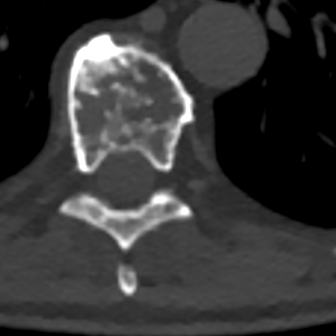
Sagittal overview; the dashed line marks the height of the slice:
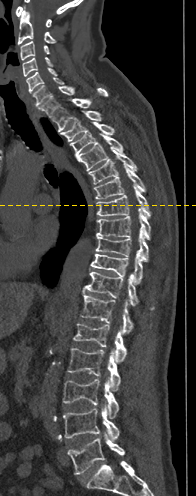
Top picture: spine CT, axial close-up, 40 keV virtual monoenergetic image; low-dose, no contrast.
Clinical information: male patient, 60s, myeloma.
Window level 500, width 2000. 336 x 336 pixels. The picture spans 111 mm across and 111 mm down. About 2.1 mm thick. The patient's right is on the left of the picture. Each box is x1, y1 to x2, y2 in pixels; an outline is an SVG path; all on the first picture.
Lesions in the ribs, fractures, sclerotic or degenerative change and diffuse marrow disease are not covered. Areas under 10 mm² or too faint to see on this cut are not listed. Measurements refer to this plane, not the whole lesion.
Levels in the slice: T6 and T7.
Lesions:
| Label | Size on this cut | Position |
|---|---|---|
| focal osteolytic lesion | 36 mm | seen as 2 separate areas, of which the first was measured, outline M141 62L152 65L159 77L170 80L174 94L171 101L179 104L182 111L161 123L148 117L129 120L125 110L149 106L154 99L132 85L113 82L109 89L117 99L114 108L104 112L106 121L97 137L100 145L91 150L92 140L82 135L77 127L75 113L82 107L74 93L99 97L98 80L123 68L137 82L144 83L148 78L139 71Z and outline M158 130L165 132L162 137V145L165 149L164 161L155 156L148 142L149 136Z |